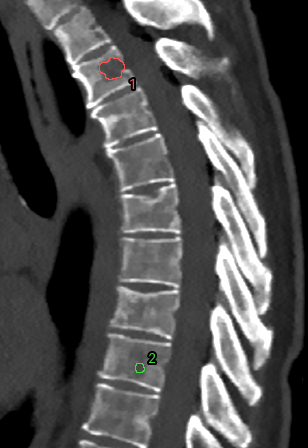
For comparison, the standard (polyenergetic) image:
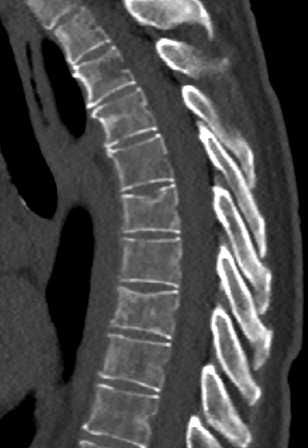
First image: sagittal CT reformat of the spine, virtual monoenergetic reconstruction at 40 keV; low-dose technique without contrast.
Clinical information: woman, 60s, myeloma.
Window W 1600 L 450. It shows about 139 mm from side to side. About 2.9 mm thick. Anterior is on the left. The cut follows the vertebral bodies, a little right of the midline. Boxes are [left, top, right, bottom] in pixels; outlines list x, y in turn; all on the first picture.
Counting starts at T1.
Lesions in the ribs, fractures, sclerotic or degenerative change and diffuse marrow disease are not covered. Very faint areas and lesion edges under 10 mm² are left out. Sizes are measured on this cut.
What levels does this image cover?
Vertebrae in view: T1 to T10.
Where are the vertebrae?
T1: [26, 0, 75, 28]
T2: [56, 0, 213, 64]
T3: [74, 38, 224, 107]
T4: [91, 85, 255, 187]
T5: [107, 122, 266, 255]
T6: [121, 182, 272, 312]
T7: [119, 238, 270, 368]
T8: [110, 288, 261, 404]
T9: [99, 335, 250, 447]
T10: [84, 384, 218, 447]
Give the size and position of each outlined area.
1. 11 x 9 mm focal lytic lesion, at [100, 58, 123, 78].
2. 4 x 3 mm focal lytic lesion, at [136, 364, 143, 371].